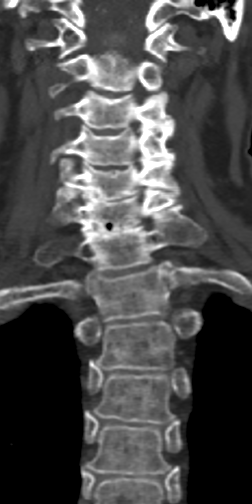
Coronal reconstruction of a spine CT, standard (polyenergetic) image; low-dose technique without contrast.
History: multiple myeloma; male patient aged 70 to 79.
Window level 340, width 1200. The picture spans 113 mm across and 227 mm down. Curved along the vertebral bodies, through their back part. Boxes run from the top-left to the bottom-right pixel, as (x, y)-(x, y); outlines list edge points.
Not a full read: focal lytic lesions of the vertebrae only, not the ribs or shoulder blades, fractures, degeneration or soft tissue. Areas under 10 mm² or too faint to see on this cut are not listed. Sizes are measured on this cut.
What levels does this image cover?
Levels shown: C1 to T5.
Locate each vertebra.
C1: (26, 18)-(181, 60)
C2: (48, 54)-(162, 97)
C3: (55, 91)-(173, 130)
C4: (50, 125)-(175, 164)
C5: (59, 159)-(177, 200)
C6: (51, 188)-(179, 232)
C7: (33, 206)-(205, 270)
T1: (87, 264)-(169, 320)
T2: (98, 322)-(175, 370)
T3: (94, 375)-(173, 423)
T4: (89, 426)-(168, 474)
T5: (94, 478)-(164, 503)
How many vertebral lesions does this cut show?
Two focal lytic lesions.
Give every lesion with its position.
- 6 by 4 mm focal lytic lesion, at (81, 246)-(90, 256).
- Partly shown focal lytic lesion, at (115, 495)-(125, 503).